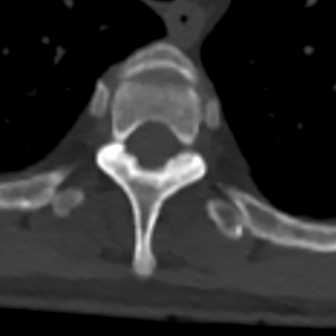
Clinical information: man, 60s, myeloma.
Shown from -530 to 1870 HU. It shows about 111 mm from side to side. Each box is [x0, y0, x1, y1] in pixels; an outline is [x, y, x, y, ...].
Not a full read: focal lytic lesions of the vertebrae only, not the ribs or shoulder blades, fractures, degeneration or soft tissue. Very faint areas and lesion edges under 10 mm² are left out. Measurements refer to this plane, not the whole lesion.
Axial CT slice, enlarged on the vertebra, monoenergetic 40 keV image; low-dose, no contrast.
Region: thoracic spine.
The slice cuts parts of T2, T3 and T4.
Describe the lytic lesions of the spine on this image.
No lytic lesion was outlined on this cut.